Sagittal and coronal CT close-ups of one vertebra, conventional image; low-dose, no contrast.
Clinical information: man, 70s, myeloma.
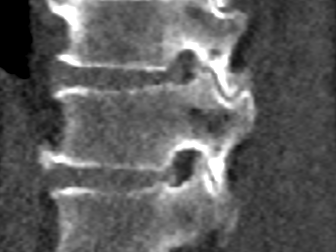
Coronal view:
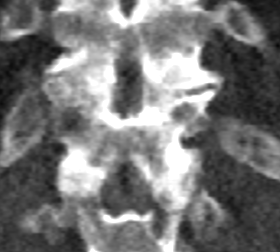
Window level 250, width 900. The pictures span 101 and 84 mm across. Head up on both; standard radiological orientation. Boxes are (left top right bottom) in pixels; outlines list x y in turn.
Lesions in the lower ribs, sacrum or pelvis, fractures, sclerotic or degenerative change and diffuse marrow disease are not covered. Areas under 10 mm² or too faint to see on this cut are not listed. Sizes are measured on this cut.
Thoracic and lumbar spine.
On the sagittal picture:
- Focal lytic lesion, 5 by 3 mm, at (189 7 203 18).
- Focal lytic lesion, 13 by 6 mm, outline (190 109 199 109 203 115 226 113 230 118 218 131 210 132 203 124 192 120 189 115); about 20 HU inside.
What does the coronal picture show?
- Focal lytic lesion, 6 by 5 mm, at (61 113 79 130).
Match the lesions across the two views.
Sagittal (189 109 230 132) matches coronal (61 113 79 130); AP 12 mm, transverse 6 mm, craniocaudal 7 mm.